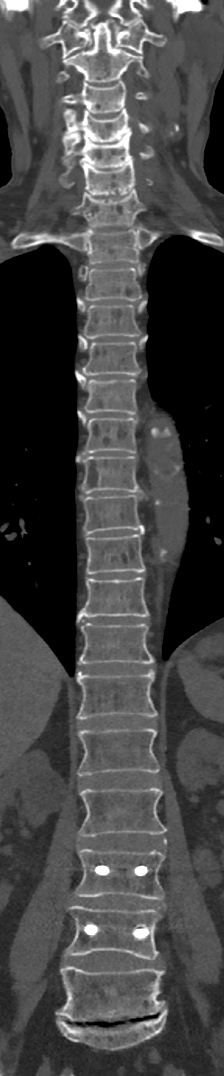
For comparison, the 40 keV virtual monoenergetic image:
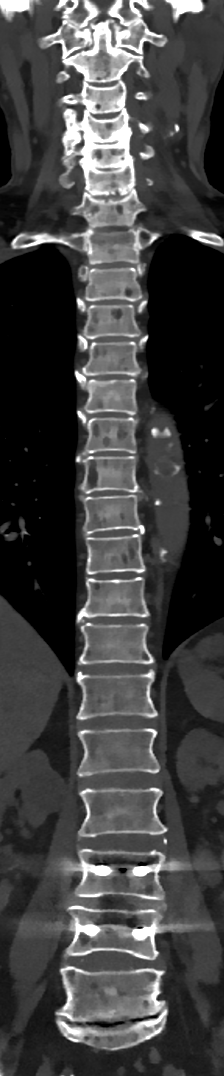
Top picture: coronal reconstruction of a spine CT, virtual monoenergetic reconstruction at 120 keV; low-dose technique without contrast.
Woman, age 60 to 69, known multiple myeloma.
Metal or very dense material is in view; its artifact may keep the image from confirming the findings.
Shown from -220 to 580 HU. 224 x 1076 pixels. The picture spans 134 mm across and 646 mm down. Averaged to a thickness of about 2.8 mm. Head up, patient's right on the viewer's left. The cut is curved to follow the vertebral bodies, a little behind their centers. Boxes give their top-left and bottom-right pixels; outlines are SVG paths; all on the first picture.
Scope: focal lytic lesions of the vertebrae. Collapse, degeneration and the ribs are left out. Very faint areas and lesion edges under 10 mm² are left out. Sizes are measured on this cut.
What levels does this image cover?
The image shows C1 to L5.
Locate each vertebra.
C1: x1=39 y1=19 x2=166 y2=57
C2: x1=56 y1=22 x2=149 y2=82
C3: x1=59 y1=81 x2=149 y2=113
C4: x1=64 y1=109 x2=150 y2=141
C5: x1=62 y1=131 x2=153 y2=167
C6: x1=59 y1=158 x2=152 y2=194
C7: x1=72 y1=189 x2=144 y2=227
T1: x1=87 y1=229 x2=138 y2=263
T2: x1=85 y1=268 x2=141 y2=300
T3: x1=84 y1=305 x2=139 y2=338
T4: x1=83 y1=342 x2=139 y2=375
T5: x1=84 y1=379 x2=136 y2=414
T6: x1=84 y1=418 x2=136 y2=452
T7: x1=81 y1=458 x2=138 y2=492
T8: x1=83 y1=496 x2=142 y2=532
T9: x1=86 y1=534 x2=144 y2=573
T10: x1=78 y1=578 x2=149 y2=618
T11: x1=80 y1=623 x2=153 y2=663
T12: x1=76 y1=672 x2=156 y2=718
L1: x1=78 y1=729 x2=158 y2=775
L2: x1=80 y1=788 x2=166 y2=836
L3: x1=75 y1=849 x2=163 y2=898
L4: x1=66 y1=906 x2=161 y2=958
L5: x1=57 y1=967 x2=163 y2=1020
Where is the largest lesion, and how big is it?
Focal lytic lesion, 17 mm, at x1=87 y1=460 x2=97 y2=487.
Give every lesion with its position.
- Focal lytic lesion, 4 mm, at x1=106 y1=123 x2=111 y2=128.
- Focal lytic lesion, 6 mm, at x1=95 y1=150 x2=101 y2=158.
- Focal lytic lesion, 6 mm, at x1=84 y1=198 x2=89 y2=206.
- Focal lytic lesion, 5 mm, at x1=92 y1=206 x2=98 y2=212.
- Focal lytic lesion, 6 mm, at x1=116 y1=206 x2=122 y2=213.
- Focal lytic lesion, 6 mm, at x1=125 y1=288 x2=132 y2=296.
- Focal lytic lesion, 6 mm, at x1=93 y1=314 x2=97 y2=322.
- Focal lytic lesion, 7 mm, at x1=112 y1=310 x2=122 y2=318.
- Focal lytic lesion, 7 mm, at x1=94 y1=424 x2=99 y2=435.
- Focal lytic lesion, 5 mm, at x1=103 y1=438 x2=108 y2=445.
- Focal lytic lesion, 8 mm, at x1=117 y1=426 x2=127 y2=438.
- Focal lytic lesion, 17 mm, at x1=87 y1=460 x2=97 y2=487.
- Focal lytic lesion, 12 mm, at x1=122 y1=545 x2=134 y2=564.
- Focal lytic lesion, 7 mm, at x1=88 y1=686 x2=93 y2=696.
- Focal lytic lesion, 6 mm, at x1=145 y1=885 x2=152 y2=893.
- Focal lytic lesion, 7 mm, at x1=80 y1=934 x2=89 y2=944.
- Focal lytic lesion, 5 mm, at x1=91 y1=984 x2=97 y2=989.